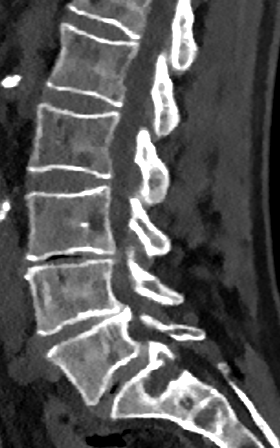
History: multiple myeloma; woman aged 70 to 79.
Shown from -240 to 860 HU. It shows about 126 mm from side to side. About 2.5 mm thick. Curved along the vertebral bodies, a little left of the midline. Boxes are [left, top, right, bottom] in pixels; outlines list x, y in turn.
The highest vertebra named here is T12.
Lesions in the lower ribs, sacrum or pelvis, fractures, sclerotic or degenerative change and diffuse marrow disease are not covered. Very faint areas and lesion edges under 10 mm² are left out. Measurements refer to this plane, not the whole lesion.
Sagittal CT reformat of the spine, virtual monoenergetic reconstruction at 40 keV; unenhanced low-dose dual-energy scan.
The image shows T12 to L5.
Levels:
T12: [68, 0, 197, 70]; L1: [46, 24, 179, 135]; L2: [28, 104, 168, 203]; L3: [26, 186, 170, 258]; L4: [26, 260, 182, 333]; L5: [48, 309, 203, 404]
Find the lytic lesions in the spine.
Focal osteolytic lesion, partly visible, at [90, 0, 100, 6]. 6 x 3 mm focal osteolytic lesion, at [61, 134, 67, 144]. 7 x 6 mm focal osteolytic lesion, at [77, 152, 90, 166]. Focal osteolytic lesion, 6 x 4 mm, at [35, 203, 43, 214]. 17 x 8 mm focal osteolytic lesion, at [87, 196, 104, 232].
In all, five focal osteolytic lesions on this image.